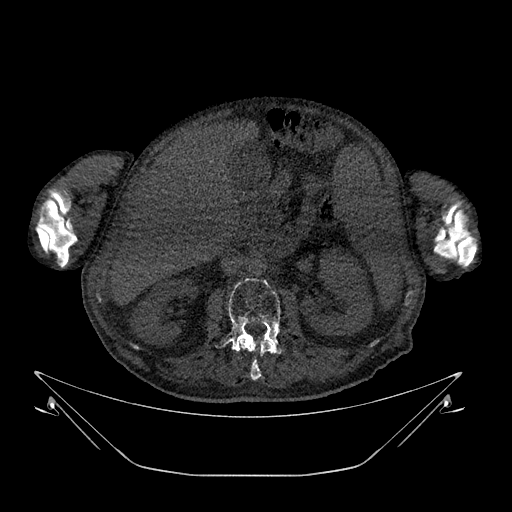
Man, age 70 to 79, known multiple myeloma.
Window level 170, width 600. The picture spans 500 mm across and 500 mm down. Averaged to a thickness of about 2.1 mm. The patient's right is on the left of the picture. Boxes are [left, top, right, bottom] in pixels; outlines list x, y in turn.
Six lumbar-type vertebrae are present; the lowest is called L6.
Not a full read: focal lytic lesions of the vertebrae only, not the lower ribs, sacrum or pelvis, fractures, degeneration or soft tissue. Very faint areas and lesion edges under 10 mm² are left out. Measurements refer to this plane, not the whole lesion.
Axial CT slice of the trunk, conventional reconstruction; low-dose, no contrast.
The slice lies in the lumbar spine.
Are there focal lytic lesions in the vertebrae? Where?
Focal lytic lesion, 9 by 6 mm, at [256, 286, 262, 294]. Focal lytic lesion, 21 by 14 mm, at [262, 296, 276, 316].
In all, two focal lytic lesions on this image. Largest: 21 by 14 mm.